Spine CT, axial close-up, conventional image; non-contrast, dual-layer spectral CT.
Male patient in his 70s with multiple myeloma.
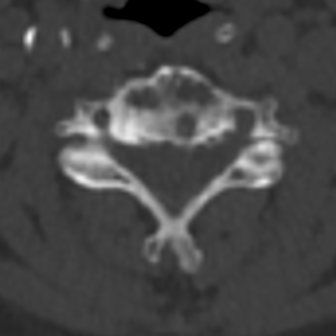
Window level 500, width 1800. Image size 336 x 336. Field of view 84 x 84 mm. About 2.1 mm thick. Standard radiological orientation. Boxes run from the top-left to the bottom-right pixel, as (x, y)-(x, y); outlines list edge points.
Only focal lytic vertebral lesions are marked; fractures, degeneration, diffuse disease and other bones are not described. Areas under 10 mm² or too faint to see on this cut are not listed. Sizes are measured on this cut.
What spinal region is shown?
The slice lies in the cervical spine.
Vertebra: (55, 66)-(296, 269).
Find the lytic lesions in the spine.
Focal lytic lesion, 0.8 x 0.4 cm, at (126, 90)-(158, 108).
Focal lytic lesion, 0.9 x 0.5 cm, seen as 2 separate areas, of which the first was measured, (176, 80)-(210, 104) and (178, 114)-(195, 136).